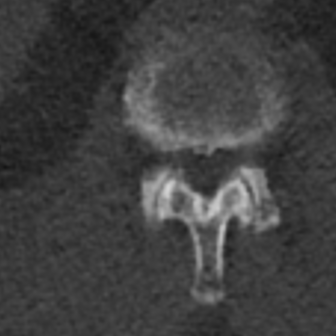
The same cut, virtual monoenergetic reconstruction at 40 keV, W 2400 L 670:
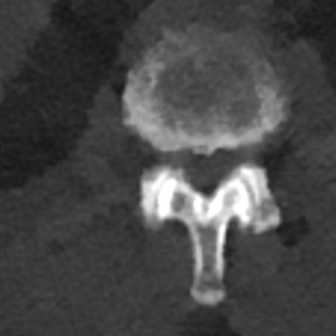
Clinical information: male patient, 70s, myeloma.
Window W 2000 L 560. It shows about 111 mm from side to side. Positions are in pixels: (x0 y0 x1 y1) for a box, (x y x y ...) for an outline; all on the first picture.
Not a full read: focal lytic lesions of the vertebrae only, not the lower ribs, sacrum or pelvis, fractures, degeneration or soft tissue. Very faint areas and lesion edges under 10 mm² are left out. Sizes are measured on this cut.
First image: transverse CT image centered on the spine, conventional image; non-contrast, dual-layer spectral CT.
Region: lumbar spine.
Levels in the slice: L1 and L2.
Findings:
No lytic lesion was outlined on this cut.